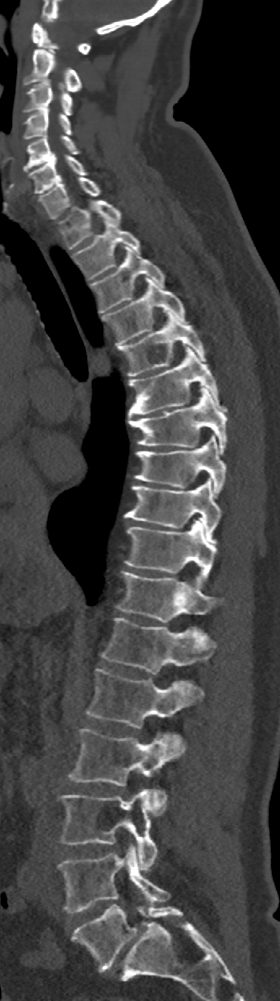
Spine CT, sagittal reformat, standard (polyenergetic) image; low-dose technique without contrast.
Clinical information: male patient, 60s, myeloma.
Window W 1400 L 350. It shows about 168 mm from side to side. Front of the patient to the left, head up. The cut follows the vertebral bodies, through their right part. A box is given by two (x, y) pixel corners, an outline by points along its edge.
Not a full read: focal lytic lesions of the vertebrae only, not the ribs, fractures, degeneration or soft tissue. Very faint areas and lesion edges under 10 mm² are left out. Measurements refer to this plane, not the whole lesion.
Vertebrae in view: C1 to L5.
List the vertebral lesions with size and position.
6 x 4 mm focal lytic lesion, at (121, 272)-(128, 282). 12 x 7 mm focal lytic lesion, at (125, 311)-(136, 330); about 80 HU inside. 14 x 12 mm focal lytic lesion, outline (161, 344) (167, 348) (167, 352) (163, 359) (157, 363) (149, 362) (147, 359) (146, 347) (149, 345) (159, 346); about 20 HU inside. 7 x 5 mm focal lytic lesion, at (162, 460)-(172, 468). Focal lytic lesion, 12 x 6 mm, at (149, 493)-(159, 511); about 70 HU inside. Focal lytic lesion, 30 x 18 mm, outline (105, 802) (114, 802) (112, 805) (114, 807) (125, 812) (140, 812) (143, 818) (143, 823) (139, 827) (142, 828) (142, 830) (139, 831) (136, 824) (130, 818) (120, 818) (108, 830) (97, 829) (95, 826) (97, 823) (97, 816); about -50 HU inside.
Total: six focal lytic lesions. The largest measures 30 x 18 mm.